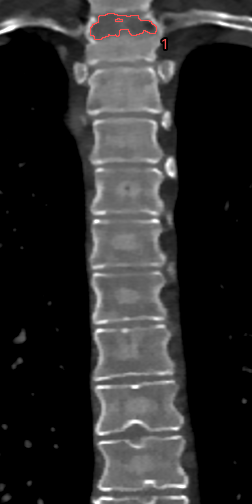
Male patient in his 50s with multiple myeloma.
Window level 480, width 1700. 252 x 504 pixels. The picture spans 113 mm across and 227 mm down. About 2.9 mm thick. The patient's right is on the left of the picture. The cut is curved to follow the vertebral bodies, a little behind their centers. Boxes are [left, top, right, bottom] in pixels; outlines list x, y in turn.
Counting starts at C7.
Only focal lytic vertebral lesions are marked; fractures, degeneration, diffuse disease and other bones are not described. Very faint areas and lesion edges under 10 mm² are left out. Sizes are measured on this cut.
Spine CT, coronal reformat, monoenergetic 40 keV image; unenhanced low-dose dual-energy scan.
Levels shown: C7 to T10.
Levels:
C7: [88, 0, 152, 12]
T1: [86, 13, 161, 64]
T2: [86, 66, 161, 114]
T3: [91, 118, 161, 163]
T4: [91, 168, 163, 214]
T5: [91, 219, 166, 267]
T6: [91, 272, 166, 323]
T7: [95, 325, 174, 379]
T8: [95, 380, 183, 434]
T9: [99, 436, 188, 489]
T10: [95, 496, 189, 503]
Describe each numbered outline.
1. 29 x 11 mm focal osteolytic lesion, at [91, 14, 155, 38].